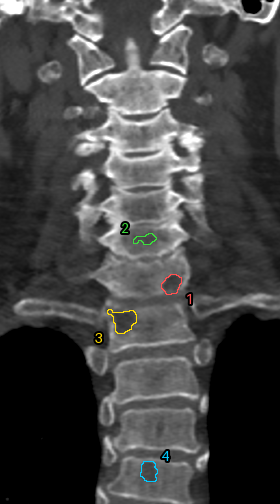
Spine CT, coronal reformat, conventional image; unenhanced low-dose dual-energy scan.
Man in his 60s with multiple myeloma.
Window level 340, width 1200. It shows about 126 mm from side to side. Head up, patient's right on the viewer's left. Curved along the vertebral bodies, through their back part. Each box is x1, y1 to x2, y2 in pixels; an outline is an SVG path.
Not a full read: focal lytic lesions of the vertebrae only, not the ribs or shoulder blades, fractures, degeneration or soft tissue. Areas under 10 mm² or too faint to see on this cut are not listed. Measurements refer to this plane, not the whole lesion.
The image shows C1 to T4.
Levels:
C1: x1=38 y1=25 x2=228 y2=83; C2: x1=64 y1=42 x2=211 y2=115; C3: x1=71 y1=107 x2=202 y2=153; C4: x1=73 y1=137 x2=202 y2=187; C5: x1=77 y1=174 x2=204 y2=224; C6: x1=76 y1=205 x2=211 y2=258; C7: x1=68 y1=249 x2=190 y2=297; T1: x1=105 y1=300 x2=195 y2=353; T2: x1=112 y1=356 x2=200 y2=403; T3: x1=116 y1=407 x2=200 y2=453; T4: x1=107 y1=456 x2=193 y2=503
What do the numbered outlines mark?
1. 9 x 7 mm focal lytic lesion, at x1=162 y1=275 x2=180 y2=293.
2. 10 x 4 mm focal lytic lesion, at x1=134 y1=234 x2=155 y2=243.
3. 13 x 10 mm focal lytic lesion, at x1=108 y1=310 x2=135 y2=332.
4. 10 x 7 mm focal lytic lesion, at x1=141 y1=462 x2=156 y2=480.